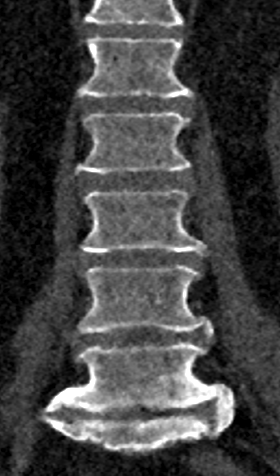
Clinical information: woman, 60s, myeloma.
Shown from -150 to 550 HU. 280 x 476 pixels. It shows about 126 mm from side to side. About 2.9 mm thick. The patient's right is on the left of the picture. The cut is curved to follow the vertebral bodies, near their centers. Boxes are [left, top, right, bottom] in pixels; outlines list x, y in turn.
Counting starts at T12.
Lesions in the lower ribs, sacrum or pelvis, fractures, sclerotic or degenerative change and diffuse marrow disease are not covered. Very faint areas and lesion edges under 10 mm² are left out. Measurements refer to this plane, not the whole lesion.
Spine CT, coronal reformat, conventional reconstruction; low-dose, no contrast.
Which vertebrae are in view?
Vertebrae in view: T12 to L5.
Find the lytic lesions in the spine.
8 by 6 mm osteolytic lesion, at [157, 5, 171, 20].
7 by 6 mm osteolytic lesion, at [131, 50, 144, 62].
6 by 5 mm osteolytic lesion, at [101, 282, 112, 292].